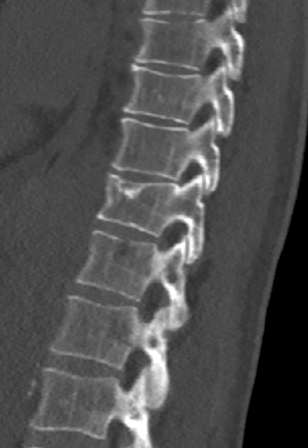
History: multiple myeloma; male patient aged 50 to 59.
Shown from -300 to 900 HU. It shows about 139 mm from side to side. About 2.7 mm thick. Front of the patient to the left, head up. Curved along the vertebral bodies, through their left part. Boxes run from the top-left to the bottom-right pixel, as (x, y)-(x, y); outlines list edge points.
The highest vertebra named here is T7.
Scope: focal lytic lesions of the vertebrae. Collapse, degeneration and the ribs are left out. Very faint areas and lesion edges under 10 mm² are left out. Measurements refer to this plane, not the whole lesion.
Sagittal CT reformat of the spine, virtual monoenergetic reconstruction at 80 keV; low-dose technique without contrast.
Vertebrae in view: T7 to L2.
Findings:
[{"label": "focal lytic lesion", "size": "10 mm", "location": "(115, 242)-(134, 258)"}]